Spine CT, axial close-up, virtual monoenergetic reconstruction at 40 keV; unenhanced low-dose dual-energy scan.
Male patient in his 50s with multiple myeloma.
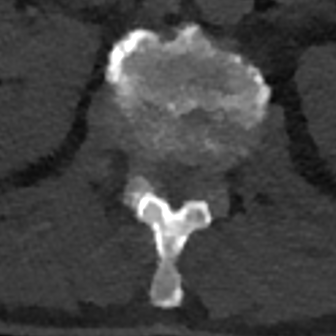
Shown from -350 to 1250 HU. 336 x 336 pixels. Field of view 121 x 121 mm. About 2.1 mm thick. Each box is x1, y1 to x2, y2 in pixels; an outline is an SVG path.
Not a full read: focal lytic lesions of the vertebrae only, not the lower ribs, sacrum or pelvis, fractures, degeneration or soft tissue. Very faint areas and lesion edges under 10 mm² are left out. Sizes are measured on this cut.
Region: lumbar spine.
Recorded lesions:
No lytic lesion was outlined on this cut.